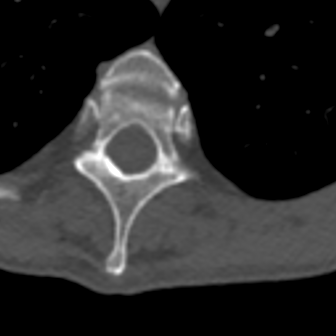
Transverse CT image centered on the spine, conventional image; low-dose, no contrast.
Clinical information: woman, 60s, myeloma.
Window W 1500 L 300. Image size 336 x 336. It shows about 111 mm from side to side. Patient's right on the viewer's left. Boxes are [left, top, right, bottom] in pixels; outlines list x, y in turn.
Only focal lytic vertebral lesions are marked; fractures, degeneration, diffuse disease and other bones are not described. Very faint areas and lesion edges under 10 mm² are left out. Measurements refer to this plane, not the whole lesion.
Thoracic spine.
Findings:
No lytic lesion is recorded on this cut.